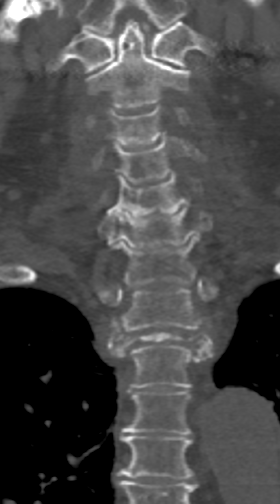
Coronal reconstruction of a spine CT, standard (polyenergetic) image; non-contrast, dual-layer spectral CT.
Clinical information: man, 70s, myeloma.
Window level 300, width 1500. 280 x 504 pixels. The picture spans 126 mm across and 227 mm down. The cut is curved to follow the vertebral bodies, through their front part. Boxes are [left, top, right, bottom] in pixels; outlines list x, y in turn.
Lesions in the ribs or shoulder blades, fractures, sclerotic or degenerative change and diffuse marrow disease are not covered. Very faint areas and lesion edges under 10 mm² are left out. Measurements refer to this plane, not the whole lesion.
Levels shown: C1 to T6.
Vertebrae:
C1: [54, 22, 216, 71]
C2: [86, 21, 190, 107]
C3: [87, 106, 186, 144]
C4: [94, 136, 205, 182]
C5: [115, 175, 185, 216]
C6: [98, 204, 212, 247]
C7: [112, 234, 198, 285]
T1: [122, 289, 200, 329]
T2: [118, 328, 209, 349]
T3: [130, 345, 192, 387]
T4: [122, 392, 190, 434]
T5: [120, 435, 191, 478]
T6: [121, 482, 194, 503]
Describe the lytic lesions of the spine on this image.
7 by 6 mm focal osteolytic lesion, at [124, 75, 138, 87]. 9 by 6 mm focal osteolytic lesion, at [130, 159, 144, 176]. Focal osteolytic lesion, 8 by 5 mm, at [139, 193, 154, 207]. Focal osteolytic lesion, 5 by 4 mm, at [158, 228, 168, 237].
Total: four focal osteolytic lesions.